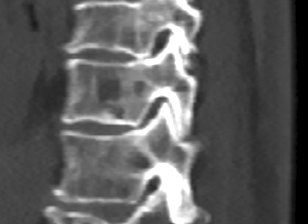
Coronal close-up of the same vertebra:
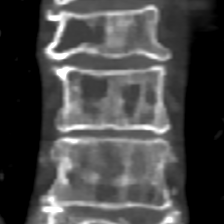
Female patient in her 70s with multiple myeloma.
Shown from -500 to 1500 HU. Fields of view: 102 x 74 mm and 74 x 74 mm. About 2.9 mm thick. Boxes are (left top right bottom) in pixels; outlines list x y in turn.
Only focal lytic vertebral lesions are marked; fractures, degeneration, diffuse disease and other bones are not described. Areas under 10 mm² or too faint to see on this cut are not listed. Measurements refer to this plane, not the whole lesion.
Sagittal and coronal CT close-ups of one vertebra, virtual monoenergetic reconstruction at 40 keV; unenhanced low-dose dual-energy scan.
The pictures show the thoracic spine.
The pictures are centered on T9. Also in view: T8, T10 and T11.
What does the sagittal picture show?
10 mm lytic lesion, at (87 22 115 42).
6 mm lytic lesion, at (122 31 136 46).
15 mm lytic lesion, at (99 76 124 117).
6 mm lytic lesion, at (134 81 145 96).
6 mm lytic lesion, at (131 154 148 167).
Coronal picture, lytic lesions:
19 mm lytic lesion, at (55 19 103 52).
9 mm lytic lesion, at (128 17 143 41).
16 mm lytic lesion, outline (72 72 106 78 106 95 93 100 91 104 97 109 96 113 84 110 86 101 81 97 81 82 78 78 69 79 69 74).
11 mm lytic lesion, in 3 parts (size of the first), (122 84 139 116), (146 85 154 104) and (140 112 153 123).
19 mm lytic lesion, in 2 parts (size of the first), outline (108 145 112 145 118 153 121 169 109 179 109 184 115 188 112 199 100 200 96 197 95 190 101 183 107 166 104 155) and (81 150 88 165).
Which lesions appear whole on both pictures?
The lesion at (87 22 115 42) (sagittal) is the one at (128 17 143 41) (coronal): 9 mm front to back, 5 mm side to side, 8 mm tall.